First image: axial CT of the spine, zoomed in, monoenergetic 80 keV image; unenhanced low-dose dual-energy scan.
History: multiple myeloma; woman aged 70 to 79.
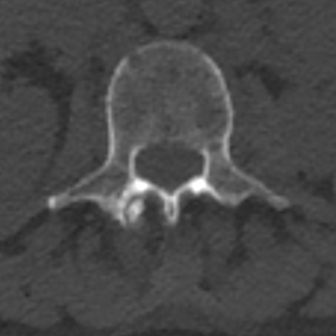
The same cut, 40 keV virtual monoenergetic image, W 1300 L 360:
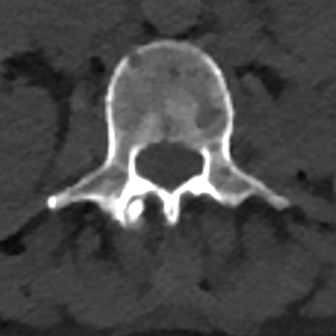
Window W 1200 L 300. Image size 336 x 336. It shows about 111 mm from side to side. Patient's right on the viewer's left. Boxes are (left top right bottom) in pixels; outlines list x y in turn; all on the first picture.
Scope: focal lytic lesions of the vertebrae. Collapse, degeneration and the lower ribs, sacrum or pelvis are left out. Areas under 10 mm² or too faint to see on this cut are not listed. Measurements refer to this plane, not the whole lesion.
The slice lies in the lumbar spine.
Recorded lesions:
[{"label": "focal osteolytic lesion", "size": "5 x 4 mm", "location": "(129 54 142 68)"},
{"label": "focal osteolytic lesion", "size": "6 x 3 mm", "location": "(203 110 218 121)"}]